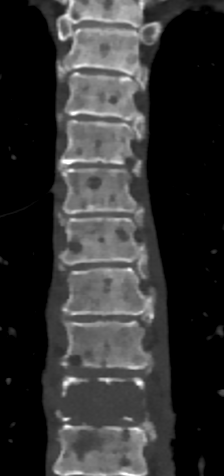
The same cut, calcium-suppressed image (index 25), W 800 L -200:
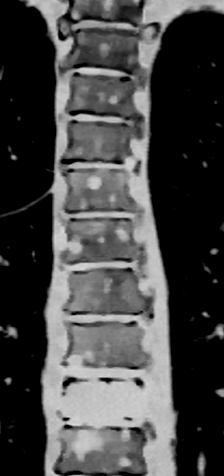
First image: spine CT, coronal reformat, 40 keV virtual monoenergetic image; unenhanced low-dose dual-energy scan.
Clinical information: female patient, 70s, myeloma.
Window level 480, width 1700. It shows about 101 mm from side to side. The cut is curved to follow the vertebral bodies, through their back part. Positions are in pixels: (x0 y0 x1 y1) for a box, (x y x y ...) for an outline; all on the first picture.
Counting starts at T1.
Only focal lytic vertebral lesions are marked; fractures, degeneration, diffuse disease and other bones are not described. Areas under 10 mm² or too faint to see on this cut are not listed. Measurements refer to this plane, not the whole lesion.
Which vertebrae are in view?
Vertebrae in view: T1 to T10.
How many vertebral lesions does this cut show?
Eight osteolytic lesions.
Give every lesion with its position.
- Osteolytic lesion, 7 x 5 mm, at (87 178 101 189).
- Osteolytic lesion, 7 x 6 mm, at (67 239 81 252).
- Osteolytic lesion, 7 x 4 mm, at (115 228 129 240).
- Osteolytic lesion, 7 x 5 mm, at (67 355 81 366).
- Osteolytic lesion, 37 x 19 mm, outline (89 377 95 377 107 385 111 382 132 381 140 391 138 406 144 410 142 420 137 422 131 417 120 415 121 407 118 404 102 402 89 402 83 407 81 414 69 415 69 403 65 399 67 390 70 386 87 383).
- Osteolytic lesion, 15 x 10 mm, at (73 430 99 459).
- Osteolytic lesion, 4 x 4 mm, at (121 456 129 465).
- Osteolytic lesion, 5 x 3 mm, at (122 430 129 440).